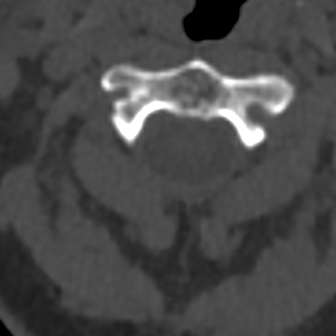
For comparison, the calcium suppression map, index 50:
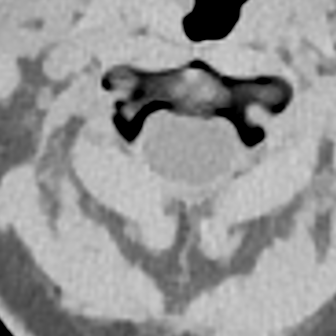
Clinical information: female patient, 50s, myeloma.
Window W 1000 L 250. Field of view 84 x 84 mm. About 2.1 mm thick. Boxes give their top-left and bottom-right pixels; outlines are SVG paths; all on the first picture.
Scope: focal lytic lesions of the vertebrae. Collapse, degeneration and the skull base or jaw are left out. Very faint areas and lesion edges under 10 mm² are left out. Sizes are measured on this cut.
First image: spine CT, axial close-up, conventional image; non-contrast, dual-layer spectral CT.
The slice passes through C2.
C2 lies at x1=102 y1=58 x2=292 y2=147.
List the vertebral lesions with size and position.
[{"label": "lytic lesion", "size": "11 x 8 mm", "location": "x1=172 y1=72 x2=215 y2=103"}]